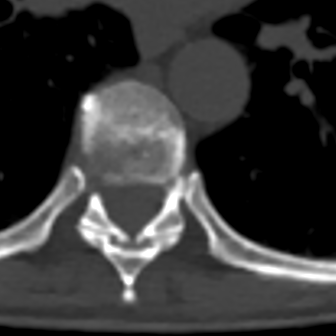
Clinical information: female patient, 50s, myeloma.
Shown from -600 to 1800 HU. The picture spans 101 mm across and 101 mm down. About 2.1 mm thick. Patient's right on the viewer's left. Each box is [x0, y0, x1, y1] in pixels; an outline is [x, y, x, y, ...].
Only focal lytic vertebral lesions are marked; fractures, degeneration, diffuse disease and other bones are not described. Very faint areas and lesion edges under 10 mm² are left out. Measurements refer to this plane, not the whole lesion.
Axial CT slice, enlarged on the vertebra, virtual monoenergetic reconstruction at 40 keV; non-contrast, dual-layer spectral CT.
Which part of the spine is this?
The slice lies in the thoracic spine.
The slice cuts parts of T8 and T9.
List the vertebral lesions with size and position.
No lytic lesion is recorded on this cut.